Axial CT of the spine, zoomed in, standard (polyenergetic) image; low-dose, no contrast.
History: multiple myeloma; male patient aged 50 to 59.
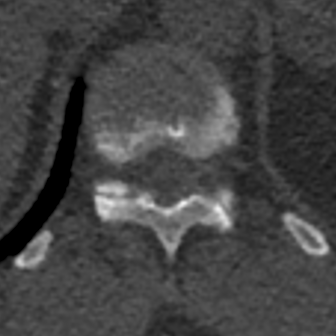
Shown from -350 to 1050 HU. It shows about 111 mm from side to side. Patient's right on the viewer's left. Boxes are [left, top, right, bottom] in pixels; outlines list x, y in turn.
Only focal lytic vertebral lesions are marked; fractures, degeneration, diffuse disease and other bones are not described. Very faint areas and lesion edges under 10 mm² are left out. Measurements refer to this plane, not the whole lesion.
Region: thoracic spine.
Levels in the slice: T11 and T12.
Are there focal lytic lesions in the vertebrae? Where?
No lytic lesion was outlined on this cut.